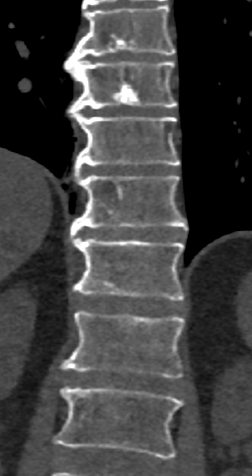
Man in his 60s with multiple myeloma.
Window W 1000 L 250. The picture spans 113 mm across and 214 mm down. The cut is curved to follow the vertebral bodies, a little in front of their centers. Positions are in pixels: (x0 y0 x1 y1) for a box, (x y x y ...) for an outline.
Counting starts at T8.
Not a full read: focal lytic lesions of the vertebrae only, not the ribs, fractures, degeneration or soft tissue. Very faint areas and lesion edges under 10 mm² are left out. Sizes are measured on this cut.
Coronal CT reformat of the spine, conventional image; low-dose technique without contrast.
The image shows T8 to L2.
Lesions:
6 x 3 mm focal osteolytic lesion, at (164 123 171 135).
In all, one focal osteolytic lesion on this image.